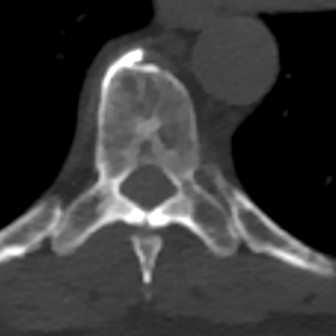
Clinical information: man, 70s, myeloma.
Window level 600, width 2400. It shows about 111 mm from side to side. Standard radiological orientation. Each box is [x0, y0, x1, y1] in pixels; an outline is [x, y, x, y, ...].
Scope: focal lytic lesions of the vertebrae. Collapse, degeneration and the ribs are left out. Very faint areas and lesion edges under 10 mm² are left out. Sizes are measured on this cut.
Transverse CT image centered on the spine, 40 keV virtual monoenergetic image; non-contrast, dual-layer spectral CT.
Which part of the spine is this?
Region: thoracic spine.
The vertebra's cross-section is at [51, 49, 237, 255].
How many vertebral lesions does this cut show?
Three focal lytic lesions.
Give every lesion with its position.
- Focal lytic lesion, 7 by 4 mm, seen as 2 separate areas, of which the first was measured, [122, 76, 136, 95] and [146, 84, 157, 101].
- Focal lytic lesion, 5 by 4 mm, at [140, 141, 151, 154].
- Focal lytic lesion, 9 by 7 mm, outline [174, 123, 177, 124, 180, 136, 173, 148, 165, 148, 158, 136, 158, 130, 162, 126].